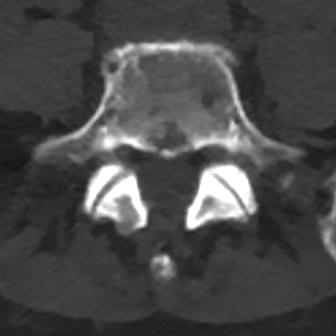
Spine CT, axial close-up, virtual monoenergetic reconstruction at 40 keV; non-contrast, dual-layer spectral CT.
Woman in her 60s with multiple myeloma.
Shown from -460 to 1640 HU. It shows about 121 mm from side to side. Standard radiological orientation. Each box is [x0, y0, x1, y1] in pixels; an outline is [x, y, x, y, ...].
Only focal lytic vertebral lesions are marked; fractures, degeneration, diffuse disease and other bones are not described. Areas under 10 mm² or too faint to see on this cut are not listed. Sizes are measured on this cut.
Region: lumbar spine.
Level: L5.
L5 lies at [37, 41, 299, 232].
Recorded lesions:
7 x 3 mm focal lytic lesion, at [99, 108, 114, 124]. Focal lytic lesion, 12 x 10 mm, at [151, 122, 185, 148]. 8 x 5 mm focal lytic lesion, at [202, 90, 220, 107].
Summary: three focal lytic lesions. The largest measures 12 x 10 mm.